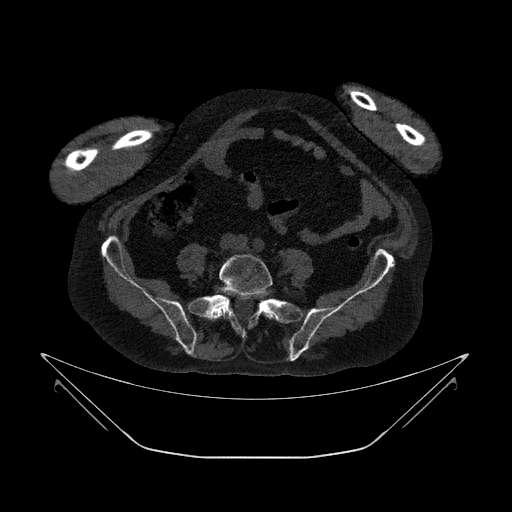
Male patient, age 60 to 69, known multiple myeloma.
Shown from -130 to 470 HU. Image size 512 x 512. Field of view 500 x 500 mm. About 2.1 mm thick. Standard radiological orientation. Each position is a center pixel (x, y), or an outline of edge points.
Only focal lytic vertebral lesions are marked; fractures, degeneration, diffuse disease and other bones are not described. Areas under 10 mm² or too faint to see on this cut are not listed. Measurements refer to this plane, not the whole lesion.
Transverse CT image of the body, monoenergetic 120 keV image; non-contrast, dual-layer spectral CT.
Region: lumbar spine.
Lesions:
No focal lytic lesion is marked on this image.